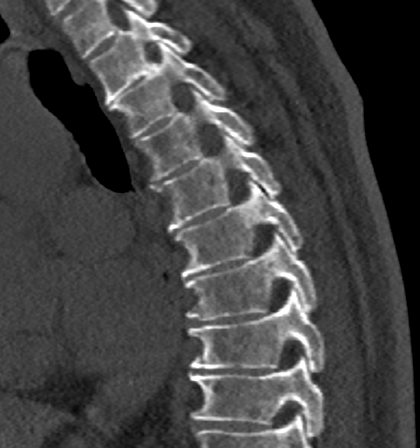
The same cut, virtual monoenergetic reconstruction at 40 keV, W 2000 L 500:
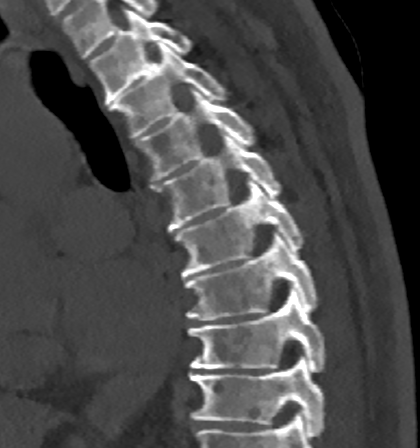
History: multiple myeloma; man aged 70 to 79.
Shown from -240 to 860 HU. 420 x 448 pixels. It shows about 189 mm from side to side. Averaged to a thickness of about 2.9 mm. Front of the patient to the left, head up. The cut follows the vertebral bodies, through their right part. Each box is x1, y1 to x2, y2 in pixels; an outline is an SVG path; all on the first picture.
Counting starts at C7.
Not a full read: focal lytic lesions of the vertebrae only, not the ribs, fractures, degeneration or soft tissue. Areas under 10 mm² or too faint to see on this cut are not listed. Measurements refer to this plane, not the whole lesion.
First image: sagittal reconstruction of a spine CT, standard (polyenergetic) image; unenhanced low-dose dual-energy scan.
Vertebrae in view: C7 to T10.
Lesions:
Lytic lesion, 10 x 8 mm, at x1=151 y1=134 x2=169 y2=154. 13 x 6 mm lytic lesion, at x1=214 y1=332 x2=226 y2=360. 5 x 4 mm lytic lesion, at x1=214 y1=381 x2=223 y2=391. 5 x 4 mm lytic lesion, at x1=248 y1=408 x2=258 y2=418.
Summary: four lytic lesions. The largest measures 13 x 6 mm.